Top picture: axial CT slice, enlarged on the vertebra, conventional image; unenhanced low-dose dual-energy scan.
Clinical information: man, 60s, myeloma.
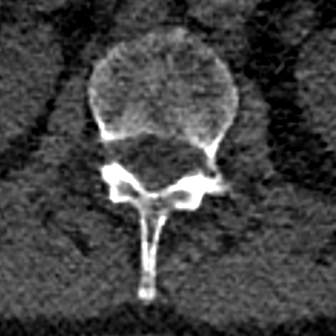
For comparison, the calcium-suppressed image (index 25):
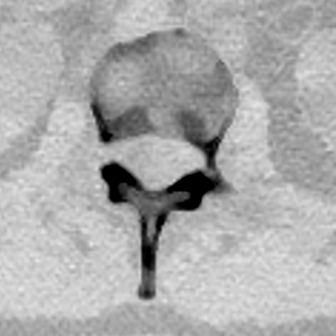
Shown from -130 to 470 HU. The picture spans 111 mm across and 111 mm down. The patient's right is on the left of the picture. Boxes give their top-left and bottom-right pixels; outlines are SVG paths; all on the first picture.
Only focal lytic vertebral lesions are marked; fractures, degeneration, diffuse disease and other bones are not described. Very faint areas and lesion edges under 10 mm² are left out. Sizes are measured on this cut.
The slice lies in the lumbar spine.
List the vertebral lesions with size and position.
No lytic lesion was outlined on this cut.